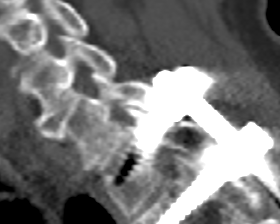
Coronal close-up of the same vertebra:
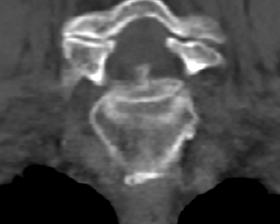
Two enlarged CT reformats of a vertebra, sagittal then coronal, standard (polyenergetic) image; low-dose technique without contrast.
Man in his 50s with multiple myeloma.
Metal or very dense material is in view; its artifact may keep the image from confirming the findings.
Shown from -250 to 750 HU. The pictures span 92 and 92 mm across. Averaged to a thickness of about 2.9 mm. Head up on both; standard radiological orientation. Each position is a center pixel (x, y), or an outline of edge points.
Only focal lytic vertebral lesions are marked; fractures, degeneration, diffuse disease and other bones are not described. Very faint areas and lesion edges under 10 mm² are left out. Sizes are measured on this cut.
The pictures show the cervical and thoracic spine.
The pictures are centered on C7. Neighbors in view: C5, C6, T1, T2 and T3.
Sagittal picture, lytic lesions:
- Lytic lesion, 8 x 5 mm, at center (77, 123).
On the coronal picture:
- Lytic lesion, 17 x 6 mm, outline (100, 111) (117, 129) (124, 131) (128, 152) (121, 151) (115, 143) (112, 143) (112, 139) (105, 135) (104, 130) (96, 122) (96, 113).
- Lytic lesion, 5 x 4 mm, at center (185, 116).
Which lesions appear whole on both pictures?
Sagittal center (77, 123) matches coronal center (112, 131).